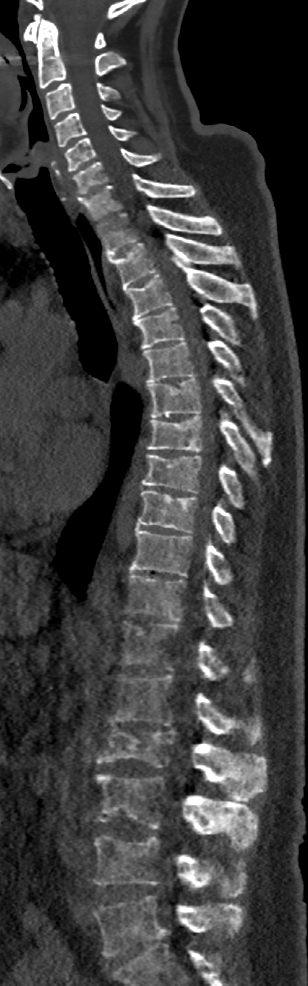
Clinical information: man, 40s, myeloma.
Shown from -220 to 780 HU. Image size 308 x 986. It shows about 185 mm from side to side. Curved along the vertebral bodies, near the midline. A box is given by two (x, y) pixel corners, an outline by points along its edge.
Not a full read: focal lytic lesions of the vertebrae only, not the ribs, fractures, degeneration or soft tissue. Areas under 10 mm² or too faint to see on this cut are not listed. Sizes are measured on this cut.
Spine CT, sagittal reformat, conventional image; unenhanced low-dose dual-energy scan.
The image shows C1 to L5.
Findings:
- Lytic lesion, 5 mm, at (79, 144)-(84, 151).
- Lytic lesion, 5 mm, at (156, 331)-(163, 337).
- Lytic lesion, 12 mm, at (156, 387)-(163, 406).
- Lytic lesion, 6 mm, at (152, 471)-(160, 478).
- Lytic lesion, 8 mm, at (145, 512)-(156, 522).
- Lytic lesion, 6 mm, at (151, 499)-(160, 508).
- Lytic lesion, 8 mm, at (133, 601)-(145, 609).
- Lytic lesion, 8 mm, at (118, 696)-(126, 707).
- Lytic lesion, 11 mm, at (101, 840)-(114, 856).
- Lytic lesion, 8 mm, at (143, 860)-(155, 871).
- Lytic lesion, 10 mm, at (142, 915)-(153, 928).